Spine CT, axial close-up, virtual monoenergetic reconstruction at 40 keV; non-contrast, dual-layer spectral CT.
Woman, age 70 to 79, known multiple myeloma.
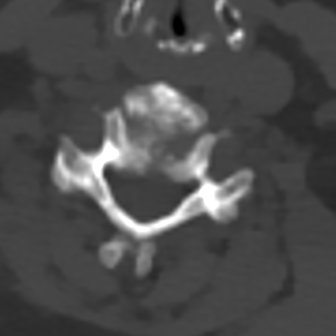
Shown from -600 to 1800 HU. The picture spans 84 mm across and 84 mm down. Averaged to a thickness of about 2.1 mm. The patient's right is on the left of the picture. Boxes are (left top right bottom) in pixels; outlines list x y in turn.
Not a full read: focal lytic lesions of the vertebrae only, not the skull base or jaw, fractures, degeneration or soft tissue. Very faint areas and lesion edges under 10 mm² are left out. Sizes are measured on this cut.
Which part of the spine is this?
Cervical spine.
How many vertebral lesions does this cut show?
No lytic lesion was outlined on this cut.